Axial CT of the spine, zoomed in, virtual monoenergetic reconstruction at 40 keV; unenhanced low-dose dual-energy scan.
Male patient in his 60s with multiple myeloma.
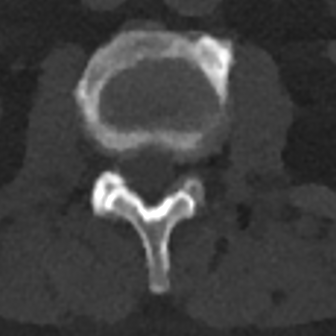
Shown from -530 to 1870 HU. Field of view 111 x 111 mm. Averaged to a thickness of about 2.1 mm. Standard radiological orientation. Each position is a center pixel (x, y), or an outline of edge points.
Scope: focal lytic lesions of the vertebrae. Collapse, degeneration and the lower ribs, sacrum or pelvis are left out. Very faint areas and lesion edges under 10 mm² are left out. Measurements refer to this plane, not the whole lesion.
The slice lies in the lumbar spine.
The slice cuts parts of L2 and L3.
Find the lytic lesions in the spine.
No lytic lesion was outlined on this cut.